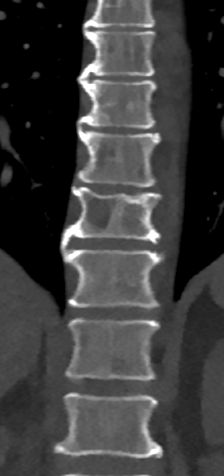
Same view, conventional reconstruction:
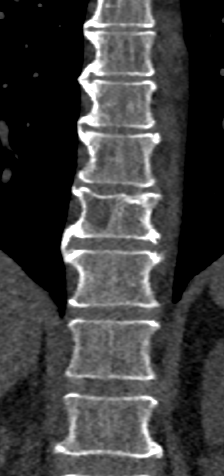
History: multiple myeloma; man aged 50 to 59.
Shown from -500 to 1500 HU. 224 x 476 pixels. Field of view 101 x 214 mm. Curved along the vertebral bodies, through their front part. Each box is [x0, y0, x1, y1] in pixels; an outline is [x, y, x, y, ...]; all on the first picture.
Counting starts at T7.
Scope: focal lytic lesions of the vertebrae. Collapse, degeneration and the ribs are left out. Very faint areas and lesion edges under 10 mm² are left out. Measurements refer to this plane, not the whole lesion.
First image: spine CT, coronal reformat, monoenergetic 40 keV image; non-contrast, dual-layer spectral CT.
The image shows T7 to L2.
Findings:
7 mm osteolytic lesion, at [114, 101, 127, 110]. 11 mm osteolytic lesion, at [98, 144, 114, 166]. Osteolytic lesion, 5 mm, at [138, 168, 143, 178]. 18 mm osteolytic lesion, at [83, 194, 109, 228]. Osteolytic lesion, 8 mm, at [116, 282, 131, 290]. Osteolytic lesion, 7 mm, at [112, 358, 123, 370].
In all, six osteolytic lesions on this image. Largest: 18 mm.